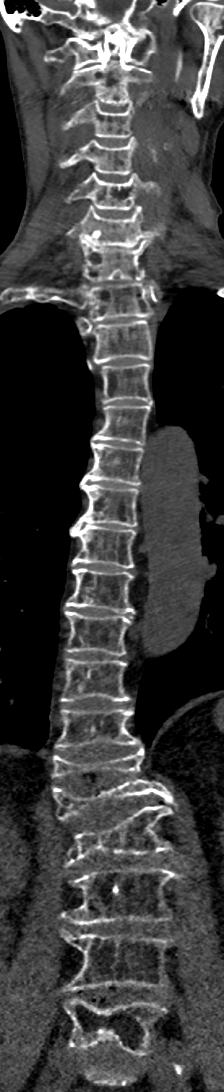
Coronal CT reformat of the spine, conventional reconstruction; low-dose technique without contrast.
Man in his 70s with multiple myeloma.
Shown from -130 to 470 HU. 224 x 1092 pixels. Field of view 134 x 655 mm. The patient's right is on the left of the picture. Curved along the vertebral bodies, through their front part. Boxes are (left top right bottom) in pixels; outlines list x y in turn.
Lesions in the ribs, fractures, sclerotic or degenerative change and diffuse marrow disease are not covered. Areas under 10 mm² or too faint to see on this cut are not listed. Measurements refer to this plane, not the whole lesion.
Vertebrae in view: C1 to L5.
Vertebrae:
C1: (44 30 155 68)
C2: (61 30 152 103)
C3: (63 101 134 137)
C4: (60 137 136 173)
C5: (66 173 159 209)
C6: (67 206 165 246)
C7: (81 239 146 281)
T1: (89 283 152 321)
T2: (93 321 153 363)
T3: (101 364 150 402)
T4: (94 406 150 443)
T5: (84 444 142 484)
T6: (75 480 138 528)
T7: (73 526 135 567)
T8: (66 569 133 612)
T9: (65 612 130 655)
T10: (61 659 128 701)
T11: (55 710 139 747)
T12: (52 749 143 775)
L1: (52 780 173 819)
L2: (66 806 171 864)
L3: (62 869 175 924)
L4: (61 932 171 990)
L5: (65 999 166 1054)
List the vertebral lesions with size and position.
Osteolytic lesion, 11 by 5 mm, at (47 50 64 58).
Osteolytic lesion, 16 by 7 mm, at (132 36 150 59).
Osteolytic lesion, 17 by 10 mm, at (94 71 121 87).
Osteolytic lesion, 6 by 3 mm, at (109 42 114 50).
Osteolytic lesion, 17 by 5 mm, at (97 114 124 123).
Osteolytic lesion, 4 by 3 mm, at (89 147 95 151).
Osteolytic lesion, 9 by 4 mm, seen as 2 separate areas, of which the first was measured, (109 151 122 158) and (114 160 123 166).
Osteolytic lesion, 8 by 5 mm, at (97 189 106 200).
Osteolytic lesion, 14 by 8 mm, at (111 187 132 200).
Osteolytic lesion, 8 by 7 mm, at (89 252 101 263).
Osteolytic lesion, 7 by 5 mm, at (89 267 98 277).
Osteolytic lesion, 6 by 5 mm, at (128 269 137 276).
Osteolytic lesion, 6 by 4 mm, at (99 306 106 314).
Osteolytic lesion, 12 by 6 mm, seen as 2 separate areas, of which the first was measured, (114 288 130 303) and (101 291 109 301).
Osteolytic lesion, 15 by 5 mm, at (136 288 147 311).
Osteolytic lesion, 7 by 5 mm, seen as 2 separate areas, of which the first was measured, (117 332 124 343) and (109 343 117 352).
Osteolytic lesion, 4 by 3 mm, at (129 327 135 332).
Osteolytic lesion, 14 by 6 mm, at (107 372 117 395).
Osteolytic lesion, 9 by 5 mm, seen as 2 separate areas, of which the first was measured, (138 385 147 396) and (125 370 135 377).
Osteolytic lesion, 24 by 17 mm, outline (139 409 143 410 143 416 142 424 137 427 139 431 138 436 132 436 128 431 125 434 112 434 110 432 109 429 114 422 116 426 133 426 135 424 135 420 133 418 128 418 122 413 124 410).
Osteolytic lesion, 11 by 9 mm, seen as 2 separate areas, of which the first was measured, (117 502 132 520) and (94 499 104 510).
Osteolytic lesion, 17 by 6 mm, at (117 536 127 564).
Osteolytic lesion, 18 by 15 mm, seen as 2 separate areas, of which the first was measured, outline (98 578 101 578 102 580 107 579 110 581 117 582 120 592 118 597 112 598 110 589 102 583 99 586 98 594 101 597 104 597 108 602 105 603 99 596 92 596 94 593 93 591 97 586) and (78 573 91 601).
Osteolytic lesion, 15 by 14 mm, seen as 2 separate areas, of which the first was measured, (87 622 109 646) and (71 620 83 646).
Osteolytic lesion, 12 by 6 mm, at (71 671 80 691).
Osteolytic lesion, 9 by 8 mm, seen as 4 separate areas, of which the first was measured, (105 683 117 695), (86 683 99 691), (92 671 99 681) and (101 665 110 673).
Osteolytic lesion, 7 by 6 mm, at (68 723 77 733).
Osteolytic lesion, 16 by 12 mm, at (94 715 117 736).
Osteolytic lesion, 5 by 3 mm, at (60 808 65 814).
Osteolytic lesion, 5 by 3 mm, at (70 851 76 857).
Osteolytic lesion, 9 by 6 mm, seen as 2 separate areas, of which the first was measured, (143 835 153 848) and (110 833 117 837).
Osteolytic lesion, 5 by 3 mm, at (136 826 142 831).
Osteolytic lesion, 40 by 25 mm, seen as 2 separate areas, of which the first was measured, outline (144 874 157 876 158 883 151 894 157 899 160 914 154 914 153 912 143 914 129 913 117 916 103 914 112 907 129 909 132 905 139 905 139 902 127 899 127 895 123 892 123 886 127 881 130 881 133 886 129 890 130 894 143 893 142 884 140 883 142 881 140 879) and (99 878 111 904).
Osteolytic lesion, 26 by 15 mm, outline (94 938 98 938 101 944 104 941 109 941 114 944 114 960 110 966 111 976 106 979 99 979 100 975 94 969 92 964 90 953).
Osteolytic lesion, 13 by 6 mm, at (148 948 158 968).
Osteolytic lesion, 44 by 22 mm, outline (77 1005 82 1005 97 1016 104 1017 120 1011 126 1011 128 1014 132 1012 134 1019 143 1031 137 1047 132 1049 124 1045 120 1035 112 1028 102 1026 90 1032 84 1032 75 1010).